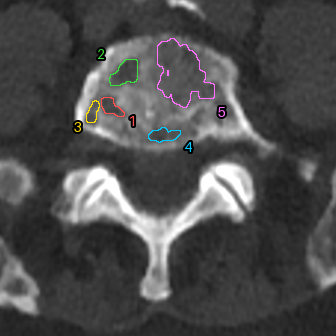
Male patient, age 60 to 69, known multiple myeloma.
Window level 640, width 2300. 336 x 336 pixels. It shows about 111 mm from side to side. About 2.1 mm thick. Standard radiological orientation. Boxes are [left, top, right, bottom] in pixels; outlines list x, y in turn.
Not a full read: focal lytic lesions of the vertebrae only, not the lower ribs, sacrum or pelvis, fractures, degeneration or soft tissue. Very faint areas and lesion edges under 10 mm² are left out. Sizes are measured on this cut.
Axial CT slice, enlarged on the vertebra, 40 keV virtual monoenergetic image; low-dose, no contrast.
The slice lies in the lumbar spine.
Vertebra: [78, 34, 269, 299].
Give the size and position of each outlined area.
1. Focal lytic lesion, 9 x 4 mm, at [102, 98, 123, 115].
2. Focal lytic lesion, 11 x 7 mm, at [110, 60, 136, 84].
3. Focal lytic lesion, 7 x 3 mm, at [87, 101, 98, 121].
4. Focal lytic lesion, 10 x 4 mm, at [149, 128, 179, 141].
5. Focal lytic lesion, 25 x 16 mm, at [158, 39, 213, 106].